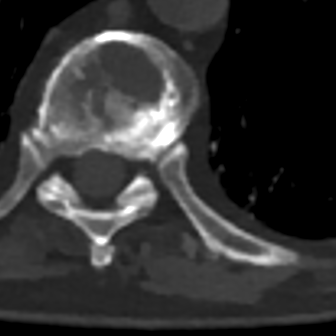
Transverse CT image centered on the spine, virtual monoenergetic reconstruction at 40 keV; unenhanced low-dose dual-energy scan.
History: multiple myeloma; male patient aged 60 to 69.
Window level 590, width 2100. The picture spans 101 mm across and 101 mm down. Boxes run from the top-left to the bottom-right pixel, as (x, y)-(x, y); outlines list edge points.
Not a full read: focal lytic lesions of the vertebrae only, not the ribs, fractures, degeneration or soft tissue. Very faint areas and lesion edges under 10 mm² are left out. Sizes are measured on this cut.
The slice lies in the thoracic spine.
Vertebra: (33, 31)-(195, 246).
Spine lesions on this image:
| Finding | Size | Location |
|---|---|---|
| focal osteolytic lesion | 28 mm | outline (106, 44) (125, 44) (142, 51) (159, 71) (162, 81) (159, 97) (151, 101) (110, 88) (103, 93) (92, 88) (84, 95) (81, 104) (84, 116) (80, 117) (75, 108) (72, 85) (85, 77) (82, 68) (89, 62) (101, 61) (101, 50) |